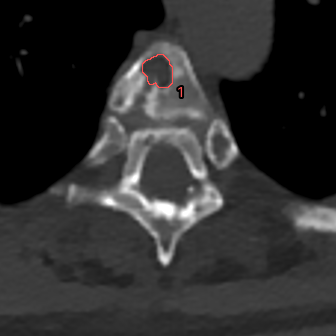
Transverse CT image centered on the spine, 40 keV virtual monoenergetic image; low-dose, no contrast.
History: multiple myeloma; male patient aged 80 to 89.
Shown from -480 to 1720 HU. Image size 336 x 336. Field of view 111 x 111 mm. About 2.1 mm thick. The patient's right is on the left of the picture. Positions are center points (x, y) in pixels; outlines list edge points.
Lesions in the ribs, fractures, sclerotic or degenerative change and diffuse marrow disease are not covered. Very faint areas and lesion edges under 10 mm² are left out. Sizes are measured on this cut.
The slice lies in the thoracic spine.
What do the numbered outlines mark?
1. 11 x 9 mm focal osteolytic lesion, at center (157, 70).